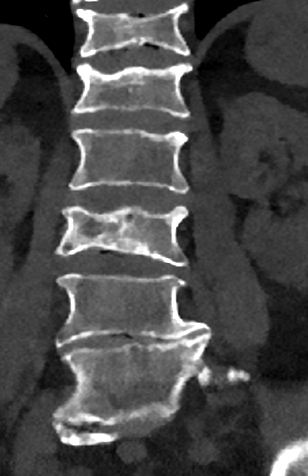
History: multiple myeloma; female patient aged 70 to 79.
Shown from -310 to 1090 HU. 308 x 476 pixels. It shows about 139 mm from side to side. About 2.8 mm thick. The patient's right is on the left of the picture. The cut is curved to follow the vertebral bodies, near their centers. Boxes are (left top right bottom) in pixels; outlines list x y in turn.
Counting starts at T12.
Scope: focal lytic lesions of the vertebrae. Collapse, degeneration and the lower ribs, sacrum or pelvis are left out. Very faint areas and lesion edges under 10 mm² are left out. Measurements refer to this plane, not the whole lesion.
Coronal reconstruction of a spine CT, virtual monoenergetic reconstruction at 40 keV; low-dose technique without contrast.
Levels shown: T12 to L5.
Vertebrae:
T12: (77 4 189 56); L1: (73 64 191 116); L2: (69 130 187 192); L3: (56 207 187 265); L4: (56 274 206 344); L5: (57 335 208 423)
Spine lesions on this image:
| Finding | Size | Location |
|---|---|---|
| focal lytic lesion | 9 x 6 mm | (85 219 101 235) |